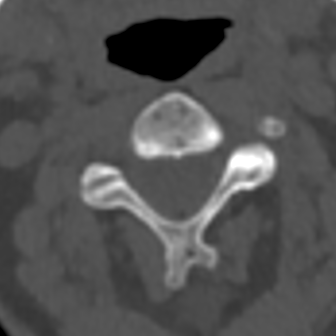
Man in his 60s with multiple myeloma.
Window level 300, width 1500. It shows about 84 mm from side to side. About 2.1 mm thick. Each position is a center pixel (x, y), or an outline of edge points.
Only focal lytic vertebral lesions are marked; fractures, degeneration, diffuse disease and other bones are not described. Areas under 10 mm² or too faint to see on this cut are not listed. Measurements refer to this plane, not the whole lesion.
Axial CT slice, enlarged on the vertebra, conventional reconstruction; non-contrast, dual-layer spectral CT.
Cervical spine.
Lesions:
No lytic lesion was outlined on this cut.